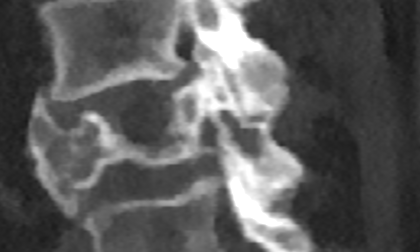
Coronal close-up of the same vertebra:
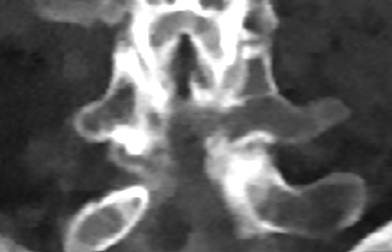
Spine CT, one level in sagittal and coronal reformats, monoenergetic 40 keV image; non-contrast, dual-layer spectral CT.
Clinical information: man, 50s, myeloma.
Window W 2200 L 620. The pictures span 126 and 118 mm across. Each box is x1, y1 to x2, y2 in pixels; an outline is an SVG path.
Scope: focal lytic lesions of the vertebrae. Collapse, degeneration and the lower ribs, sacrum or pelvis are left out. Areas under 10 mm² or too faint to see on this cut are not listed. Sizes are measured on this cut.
Region: lumbar spine.
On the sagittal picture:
Lytic lesion, 12 mm, at x1=104 y1=8 x2=138 y2=37. Lytic lesion, 17 mm, outline M223 112L241 128L254 129L257 132L258 155L245 151L236 141L230 125L221 118Z. Lytic lesion, 5 mm, at x1=158 y1=226 x2=174 y2=239.
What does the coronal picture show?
Lytic lesion, 30 mm, outline M267 98L279 101L294 117L303 113L308 114L309 122L299 126L296 134L292 136H284L281 130L273 127L247 128L241 134L232 136L227 125L213 124L210 121L221 115L243 113L247 107Z. Lytic lesion, 12 mm, at x1=311 y1=188 x2=342 y2=226.
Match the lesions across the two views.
The lesion at x1=221 y1=112 x2=259 y2=155 (sagittal) is the one at x1=210 y1=98 x2=310 y2=136 (coronal): 12 mm front to back, 30 mm side to side, 13 mm tall.